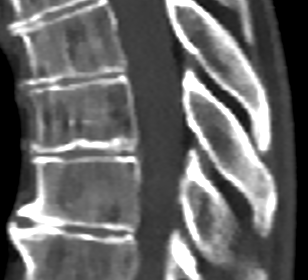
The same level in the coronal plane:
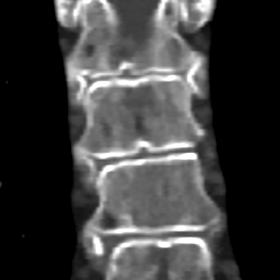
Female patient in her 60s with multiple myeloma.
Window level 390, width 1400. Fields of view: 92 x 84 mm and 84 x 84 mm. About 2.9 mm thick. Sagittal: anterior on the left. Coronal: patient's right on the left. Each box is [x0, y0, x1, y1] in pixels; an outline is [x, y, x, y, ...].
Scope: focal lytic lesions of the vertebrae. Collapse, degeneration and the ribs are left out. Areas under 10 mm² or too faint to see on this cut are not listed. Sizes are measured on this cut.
Spine CT, one level in sagittal and coronal reformats, virtual monoenergetic reconstruction at 40 keV; low-dose, no contrast.
Region: thoracic spine.
Centered on T7. Neighbors in view: T5, T6, T8 and T9.
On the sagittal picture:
Focal lytic lesion, 8 x 6 mm, at [66, 29, 85, 55]. 12 x 4 mm focal lytic lesion, outline [104, 13, 107, 14, 107, 18, 101, 22, 104, 32, 110, 36, 113, 43, 111, 51, 102, 45, 95, 26, 96, 16]. Focal lytic lesion, 14 x 8 mm, at [42, 100, 68, 143]. 8 x 6 mm focal lytic lesion, at [108, 84, 127, 107]. Focal lytic lesion, 8 x 6 mm, outline [74, 186, 81, 190, 81, 195, 69, 201, 65, 205, 68, 211, 64, 210, 56, 202, 56, 194, 70, 192]. 6 x 5 mm focal lytic lesion, at [102, 204, 119, 223]. Focal lytic lesion, partly visible, seen as 2 separate areas, [45, 249, 64, 279] and [75, 268, 87, 279].
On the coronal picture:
11 x 7 mm focal lytic lesion, at [123, 85, 157, 110]. Focal lytic lesion, 5 x 4 mm, at [103, 214, 115, 228].
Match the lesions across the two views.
The lesion at [108, 84, 127, 107] (sagittal) is the one at [123, 85, 157, 110] (coronal): 6 mm front to back, 10 mm side to side, 8 mm tall.